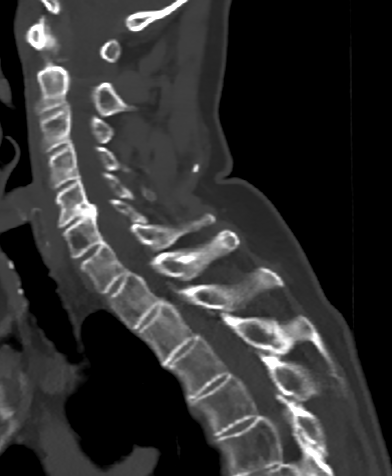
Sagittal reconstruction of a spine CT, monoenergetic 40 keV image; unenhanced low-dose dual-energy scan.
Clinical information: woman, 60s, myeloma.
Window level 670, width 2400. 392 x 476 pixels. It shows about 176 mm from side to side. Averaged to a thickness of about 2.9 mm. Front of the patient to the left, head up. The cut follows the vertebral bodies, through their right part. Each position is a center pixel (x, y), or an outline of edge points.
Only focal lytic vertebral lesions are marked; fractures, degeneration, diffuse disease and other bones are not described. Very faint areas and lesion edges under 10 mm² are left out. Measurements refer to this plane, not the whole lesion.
Vertebrae in view: C1 to T6.
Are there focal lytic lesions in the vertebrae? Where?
Lytic lesion, 7 x 3 mm, at center (54, 123).
Lytic lesion, 9 x 6 mm, at center (78, 239).
Lytic lesion, 6 x 4 mm, at center (129, 283).
Lytic lesion, 6 x 4 mm, at center (131, 313).
Lytic lesion, 12 x 6 mm, at center (260, 333).
Lytic lesion, 13 x 8 mm, outline (225, 394) (228, 397) (228, 402) (234, 408) (232, 419) (226, 423) (220, 419) (221, 413) (216, 410) (216, 408) (222, 405) (218, 396).
Lytic lesion, 18 x 12 mm, seen as 2 separate areas, of which the first was measured, outline (252, 432) (259, 432) (264, 436) (269, 445) (269, 455) (264, 459) (261, 454) (258, 453) (258, 460) (248, 461) (245, 465) (246, 467) (240, 467) (237, 460) (242, 456) (242, 453) (253, 454) (256, 449) (255, 444) (257, 440) (248, 437) and center (265, 432).